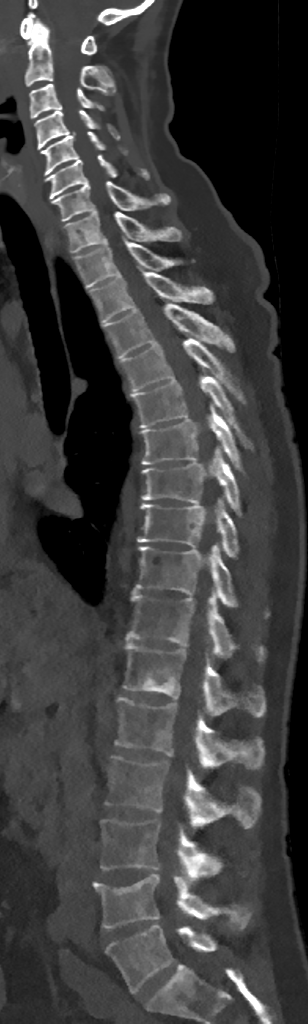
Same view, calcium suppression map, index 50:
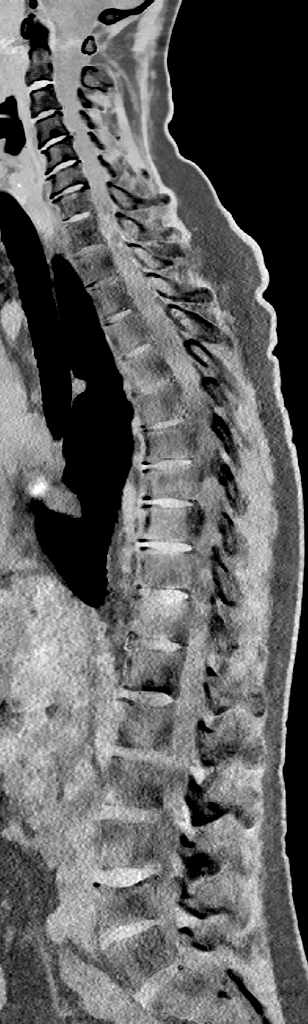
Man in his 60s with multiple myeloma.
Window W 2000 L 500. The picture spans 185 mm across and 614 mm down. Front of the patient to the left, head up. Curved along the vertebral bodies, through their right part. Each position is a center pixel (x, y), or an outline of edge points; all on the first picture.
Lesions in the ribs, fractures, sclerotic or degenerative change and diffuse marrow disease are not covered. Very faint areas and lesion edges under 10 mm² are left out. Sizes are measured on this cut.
First image: spine CT, sagittal reformat, 40 keV virtual monoenergetic image; non-contrast, dual-layer spectral CT.
Vertebrae in view: C1 to L5.
Spine lesions on this image:
6 mm lytic lesion, at center (156, 560). 7 mm lytic lesion, at center (133, 674). 5 mm lytic lesion, at center (149, 907).
Total: three lytic lesions.